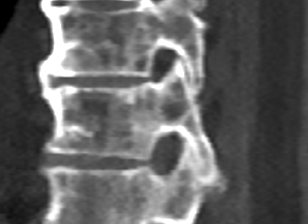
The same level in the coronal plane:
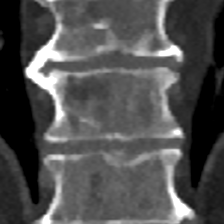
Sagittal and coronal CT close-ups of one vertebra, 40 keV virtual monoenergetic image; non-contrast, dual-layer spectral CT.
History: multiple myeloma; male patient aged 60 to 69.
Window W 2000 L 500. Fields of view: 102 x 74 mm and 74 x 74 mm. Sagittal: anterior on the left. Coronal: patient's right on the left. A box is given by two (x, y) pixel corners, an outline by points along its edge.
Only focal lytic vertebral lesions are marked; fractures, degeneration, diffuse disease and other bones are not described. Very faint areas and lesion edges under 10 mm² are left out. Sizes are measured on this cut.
Region: thoracic spine.
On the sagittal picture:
- Osteolytic lesion, 9 mm, at (84, 99)-(106, 114).
- Osteolytic lesion, 6 mm, at (164, 106)-(180, 119).
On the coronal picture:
Osteolytic lesion, partly visible, at (85, 0)-(131, 39).
Osteolytic lesion, 10 mm, at (65, 76)-(87, 99).
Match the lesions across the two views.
Sagittal (84, 99)-(106, 114) matches coronal (65, 76)-(87, 99); AP 7 mm, transverse 7 mm, craniocaudal 8 mm.